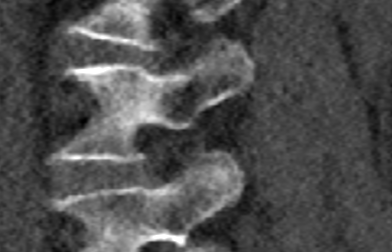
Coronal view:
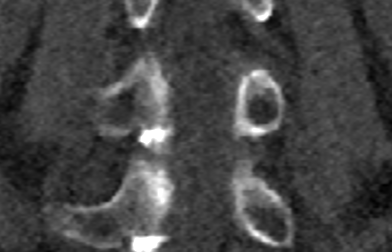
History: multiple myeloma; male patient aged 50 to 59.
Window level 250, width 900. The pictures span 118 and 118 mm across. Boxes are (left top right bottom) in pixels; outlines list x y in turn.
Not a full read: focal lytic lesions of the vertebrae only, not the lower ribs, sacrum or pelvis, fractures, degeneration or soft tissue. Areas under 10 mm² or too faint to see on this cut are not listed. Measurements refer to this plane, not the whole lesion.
Two enlarged CT reformats of a vertebra, sagittal then coronal, standard (polyenergetic) image; unenhanced low-dose dual-energy scan.
Lumbar spine.
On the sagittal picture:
14 x 6 mm osteolytic lesion, outline (191 81 203 85 204 91 194 101 194 109 190 116 176 120 173 118 172 110 182 101 181 92).
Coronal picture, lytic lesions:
- 12 x 8 mm osteolytic lesion, outline (126 88 134 90 135 114 126 123 115 124 110 117 113 101).
- 8 x 7 mm osteolytic lesion, outline (258 99 270 104 274 110 274 115 263 123 257 123 249 116 249 107).
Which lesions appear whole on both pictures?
The lesion at (172 81 204 120) (sagittal) is the one at (110 88 135 124) (coronal): 10 mm front to back, 8 mm side to side, 12 mm tall.